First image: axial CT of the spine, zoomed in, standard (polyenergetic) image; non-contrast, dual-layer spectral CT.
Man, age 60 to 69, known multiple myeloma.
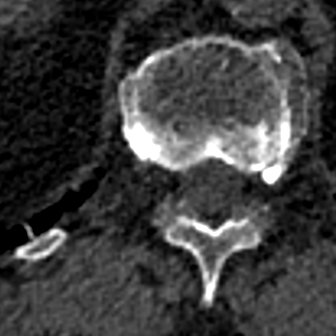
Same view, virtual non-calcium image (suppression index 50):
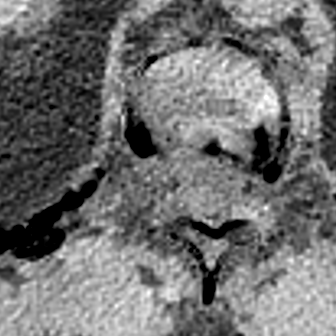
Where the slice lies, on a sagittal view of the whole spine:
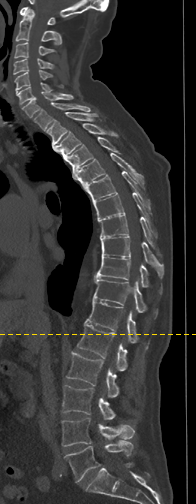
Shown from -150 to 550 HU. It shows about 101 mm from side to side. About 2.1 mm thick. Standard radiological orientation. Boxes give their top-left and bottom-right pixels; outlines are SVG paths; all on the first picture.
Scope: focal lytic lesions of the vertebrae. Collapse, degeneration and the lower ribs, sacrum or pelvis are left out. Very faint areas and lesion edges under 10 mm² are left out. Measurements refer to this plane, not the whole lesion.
Levels in the slice: T12 and L1.
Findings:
41 mm osteolytic lesion, outline M207 44L221 45L223 68L231 50L252 60L261 78L270 81L276 107L254 126L239 122L231 129L211 124L203 113L201 130L181 137L171 121L159 124L141 110V103L160 61L185 47Z.
In all, one osteolytic lesion on this image.